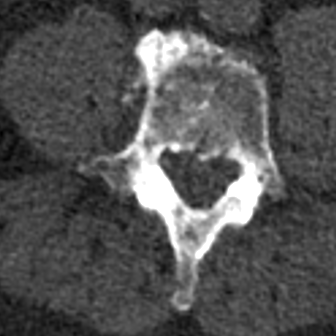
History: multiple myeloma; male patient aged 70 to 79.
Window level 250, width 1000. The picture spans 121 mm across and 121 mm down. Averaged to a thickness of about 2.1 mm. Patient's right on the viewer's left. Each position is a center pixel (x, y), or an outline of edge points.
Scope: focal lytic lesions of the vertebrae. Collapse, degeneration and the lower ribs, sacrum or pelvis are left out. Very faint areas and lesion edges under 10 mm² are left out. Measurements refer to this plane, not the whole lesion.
Axial CT slice, enlarged on the vertebra, standard (polyenergetic) image; low-dose technique without contrast.
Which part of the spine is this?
The slice lies in the lumbar spine.
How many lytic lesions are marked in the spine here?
Two focal lytic lesions.
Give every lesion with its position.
- Focal lytic lesion, 16 x 5 mm, at center (203, 74).
- Focal lytic lesion, 8 x 3 mm, at center (202, 141).